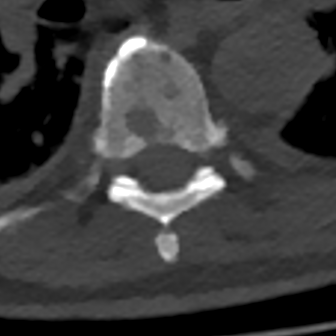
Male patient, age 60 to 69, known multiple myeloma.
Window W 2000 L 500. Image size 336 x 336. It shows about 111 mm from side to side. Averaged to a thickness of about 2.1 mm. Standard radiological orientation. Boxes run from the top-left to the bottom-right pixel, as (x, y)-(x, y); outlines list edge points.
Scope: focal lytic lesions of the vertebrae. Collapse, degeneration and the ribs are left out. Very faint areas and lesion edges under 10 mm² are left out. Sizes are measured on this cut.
Spine CT, axial close-up, monoenergetic 40 keV image; low-dose technique without contrast.
Region: thoracic spine.
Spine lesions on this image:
12 x 10 mm focal osteolytic lesion, at (126, 108)-(159, 138). 7 x 5 mm focal osteolytic lesion, at (164, 81)-(180, 100).
Total: two focal osteolytic lesions. The largest measures 12 x 10 mm.